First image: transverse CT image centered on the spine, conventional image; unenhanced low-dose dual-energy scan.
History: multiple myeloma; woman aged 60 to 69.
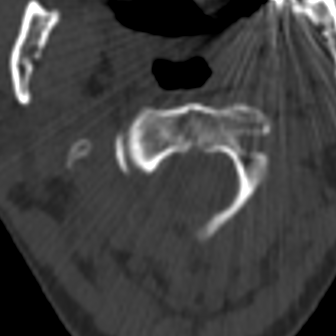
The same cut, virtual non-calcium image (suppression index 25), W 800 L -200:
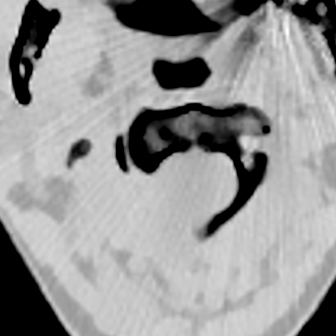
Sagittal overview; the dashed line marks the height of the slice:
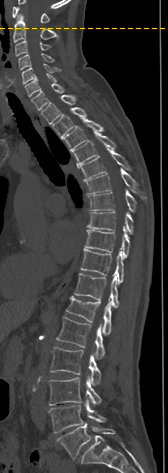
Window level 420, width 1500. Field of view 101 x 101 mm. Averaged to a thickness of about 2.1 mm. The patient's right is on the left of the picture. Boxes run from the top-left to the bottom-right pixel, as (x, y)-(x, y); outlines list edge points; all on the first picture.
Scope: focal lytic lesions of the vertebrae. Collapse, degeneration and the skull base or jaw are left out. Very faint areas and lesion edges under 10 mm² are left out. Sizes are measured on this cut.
Levels in the slice: C1 and C2.
Recorded lesions:
Lytic lesion, 10 x 5 mm, outline (190, 110) (209, 118) (203, 122) (191, 117) (184, 130) (179, 131) (176, 120).
Total: one lytic lesion.